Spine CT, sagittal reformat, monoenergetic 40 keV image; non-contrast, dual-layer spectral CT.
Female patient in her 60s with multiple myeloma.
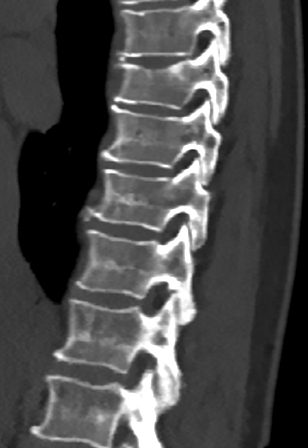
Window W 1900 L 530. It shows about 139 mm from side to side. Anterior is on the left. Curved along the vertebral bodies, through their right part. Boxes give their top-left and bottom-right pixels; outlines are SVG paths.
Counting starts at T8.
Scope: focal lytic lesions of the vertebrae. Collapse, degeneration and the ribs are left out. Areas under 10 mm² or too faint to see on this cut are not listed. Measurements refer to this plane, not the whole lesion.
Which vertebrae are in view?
The image shows T8 to L2.
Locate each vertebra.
T8: x1=120 y1=0 x2=230 y2=64
T9: x1=114 y1=40 x2=228 y2=122
T10: x1=101 y1=101 x2=221 y2=183
T11: x1=88 y1=160 x2=210 y2=248
T12: x1=76 y1=225 x2=195 y2=323
L1: x1=54 y1=295 x2=180 y2=406
L2: x1=31 y1=371 x2=161 y2=447
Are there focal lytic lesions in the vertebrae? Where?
- 8 x 4 mm focal lytic lesion, at x1=77 y1=310 x2=85 y2=327.
- 8 x 5 mm focal lytic lesion, at x1=91 y1=314 x2=102 y2=331.
- 6 x 4 mm focal lytic lesion, at x1=58 y1=384 x2=67 y2=396.